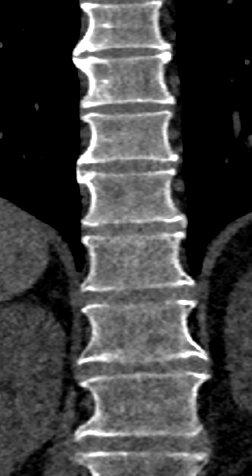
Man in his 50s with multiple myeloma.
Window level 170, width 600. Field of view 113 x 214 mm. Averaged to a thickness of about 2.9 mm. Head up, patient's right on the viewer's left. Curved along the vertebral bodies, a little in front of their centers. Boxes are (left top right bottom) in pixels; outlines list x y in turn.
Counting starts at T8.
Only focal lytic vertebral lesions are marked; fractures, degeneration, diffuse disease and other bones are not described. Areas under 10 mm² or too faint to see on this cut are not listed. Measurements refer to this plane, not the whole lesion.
Coronal CT reformat of the spine, conventional image; low-dose technique without contrast.
Vertebrae in view: T8 to L3.
Lesions:
Osteolytic lesion, partly shown, at (157 461 180 475).
Total: one osteolytic lesion.